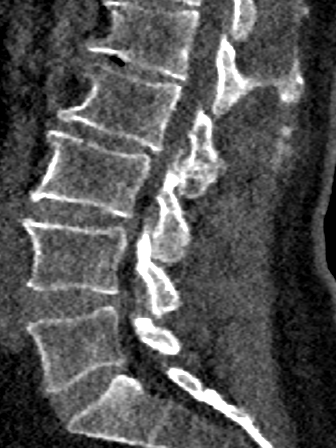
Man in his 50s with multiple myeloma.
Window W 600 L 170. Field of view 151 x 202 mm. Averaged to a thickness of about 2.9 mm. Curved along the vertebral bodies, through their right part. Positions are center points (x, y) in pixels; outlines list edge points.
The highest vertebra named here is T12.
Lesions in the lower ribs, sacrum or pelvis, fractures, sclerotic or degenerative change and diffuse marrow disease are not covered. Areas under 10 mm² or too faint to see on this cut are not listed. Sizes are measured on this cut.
Spine CT, sagittal reformat, conventional reconstruction; non-contrast, dual-layer spectral CT.
Vertebrae in view: T12 to L5.
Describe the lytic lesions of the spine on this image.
No lytic lesion is recorded on this cut.